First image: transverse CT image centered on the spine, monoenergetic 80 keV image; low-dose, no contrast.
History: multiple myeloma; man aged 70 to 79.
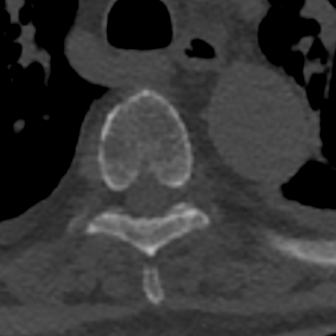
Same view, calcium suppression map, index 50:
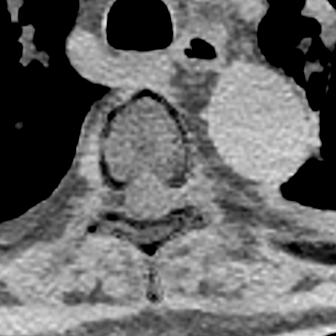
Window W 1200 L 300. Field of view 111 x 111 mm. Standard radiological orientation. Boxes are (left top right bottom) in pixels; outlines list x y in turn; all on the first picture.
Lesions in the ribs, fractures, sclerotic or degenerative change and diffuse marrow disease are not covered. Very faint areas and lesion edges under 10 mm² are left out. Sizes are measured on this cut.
Thoracic spine.
Levels in the slice: T4 and T5.
T5 lies at (87 90 210 255).
Lesions:
0.9 x 0.6 cm focal osteolytic lesion, at (105 138 124 160).
In all, one focal osteolytic lesion on this image.